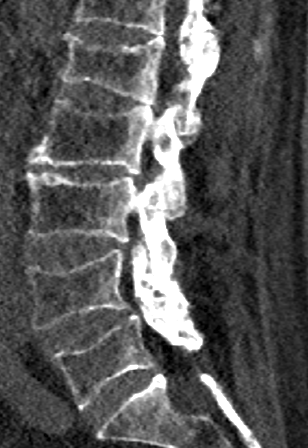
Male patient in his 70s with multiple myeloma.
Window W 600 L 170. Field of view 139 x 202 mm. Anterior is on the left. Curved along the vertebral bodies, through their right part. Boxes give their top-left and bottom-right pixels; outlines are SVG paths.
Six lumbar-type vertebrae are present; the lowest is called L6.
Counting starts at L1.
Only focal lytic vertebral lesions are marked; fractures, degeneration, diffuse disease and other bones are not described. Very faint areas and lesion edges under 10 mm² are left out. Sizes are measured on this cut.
Sagittal reconstruction of a spine CT, conventional reconstruction; low-dose technique without contrast.
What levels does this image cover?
Levels shown: L1 to L6.
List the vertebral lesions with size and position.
- Partly shown focal osteolytic lesion, at x1=94 y1=0 x2=113 y2=16.
- 1.2 x 0.8 cm focal osteolytic lesion, at x1=114 y1=55 x2=138 y2=75.
- 2.4 x 1.7 cm focal osteolytic lesion, at x1=41 y1=187 x2=80 y2=229.
- 1.2 x 0.8 cm focal osteolytic lesion, in 2 parts (size of the first), x1=42 y1=291 x2=67 y2=312 and x1=75 y1=275 x2=87 y2=288.
- 0.4 x 0.3 cm focal osteolytic lesion, at x1=79 y1=387 x2=86 y2=394.